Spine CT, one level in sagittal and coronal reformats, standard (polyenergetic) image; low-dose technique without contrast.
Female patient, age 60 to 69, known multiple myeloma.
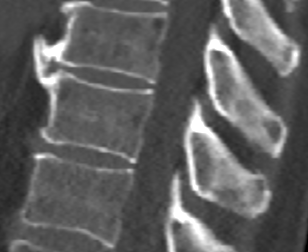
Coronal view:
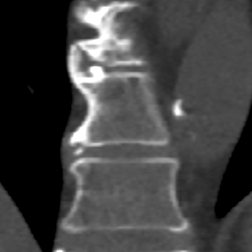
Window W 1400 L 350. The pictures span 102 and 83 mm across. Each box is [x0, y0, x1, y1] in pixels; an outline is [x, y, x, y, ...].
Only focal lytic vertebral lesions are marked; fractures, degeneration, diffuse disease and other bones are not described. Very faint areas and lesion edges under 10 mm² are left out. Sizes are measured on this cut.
The pictures show the thoracic spine.
The pictures are centered on T10. Also in view: T8, T9, T11 and T12.
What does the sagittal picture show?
Focal lytic lesion, 5 x 3 mm, at [59, 85, 70, 99].
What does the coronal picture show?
Focal lytic lesion, 6 x 4 mm, at [107, 85, 123, 98].
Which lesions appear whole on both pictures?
Sagittal [59, 85, 70, 99] matches coronal [107, 85, 123, 98]; AP 4 mm, transverse 5 mm, craniocaudal 5 mm.